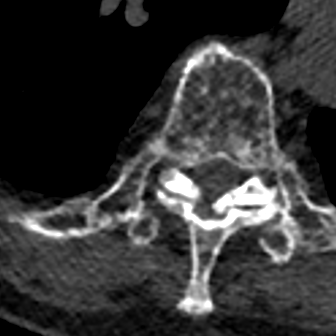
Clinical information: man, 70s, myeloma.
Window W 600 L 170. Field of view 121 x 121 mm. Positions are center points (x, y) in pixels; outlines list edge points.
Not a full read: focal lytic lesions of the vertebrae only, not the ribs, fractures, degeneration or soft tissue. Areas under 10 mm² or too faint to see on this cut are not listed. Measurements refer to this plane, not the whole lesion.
Axial CT slice, enlarged on the vertebra, standard (polyenergetic) image; low-dose, no contrast.
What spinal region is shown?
The slice lies in the thoracic spine.
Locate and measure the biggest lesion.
Focal osteolytic lesion, 20 by 12 mm, seen as 4 separate areas, of which the first was measured, outline (229, 98) (232, 98) (242, 108) (254, 106) (257, 109) (257, 120) (260, 125) (253, 133) (257, 139) (256, 145) (253, 144) (250, 137) (243, 135) (244, 128) (238, 119) (230, 118) (224, 125) (219, 122) (218, 120) (223, 114) (223, 107) (220, 102), center (226, 78), center (194, 94) and center (257, 89).
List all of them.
Focal osteolytic lesion, 7 by 5 mm, seen as 2 separate areas, of which the first was measured, center (173, 142) and center (198, 127).
Focal osteolytic lesion, 20 by 12 mm, seen as 4 separate areas, of which the first was measured, outline (229, 98) (232, 98) (242, 108) (254, 106) (257, 109) (257, 120) (260, 125) (253, 133) (257, 139) (256, 145) (253, 144) (250, 137) (243, 135) (244, 128) (238, 119) (230, 118) (224, 125) (219, 122) (218, 120) (223, 114) (223, 107) (220, 102), center (226, 78), center (194, 94) and center (257, 89).